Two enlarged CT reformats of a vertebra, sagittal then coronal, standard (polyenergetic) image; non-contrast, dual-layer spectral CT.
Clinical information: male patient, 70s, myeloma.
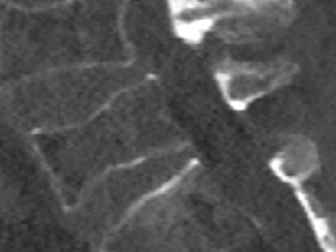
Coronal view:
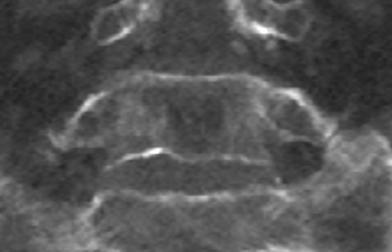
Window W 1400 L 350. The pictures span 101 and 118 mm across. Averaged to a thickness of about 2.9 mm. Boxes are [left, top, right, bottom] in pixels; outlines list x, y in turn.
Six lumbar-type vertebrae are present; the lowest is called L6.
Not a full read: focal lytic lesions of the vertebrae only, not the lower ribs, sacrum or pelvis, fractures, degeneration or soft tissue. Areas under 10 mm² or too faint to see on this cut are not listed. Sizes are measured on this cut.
Region: lumbar spine.
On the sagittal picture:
9 x 7 mm lytic lesion, at [30, 14, 56, 42]. Lytic lesion, partly visible, at [84, 0, 125, 61]. Lytic lesion, 11 x 7 mm, seen as 2 separate areas, of which the first was measured, [41, 136, 63, 169] and [63, 172, 84, 188]. 14 x 10 mm lytic lesion, at [132, 104, 174, 145].
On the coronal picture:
Lytic lesion, 8 x 5 mm, at [97, 14, 116, 37]. Lytic lesion, 17 x 15 mm, at [169, 100, 223, 153].
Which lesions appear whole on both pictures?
The lesion at [132, 104, 174, 145] (sagittal) is the one at [169, 100, 223, 153] (coronal): 13 mm front to back, 16 mm side to side, 16 mm tall.